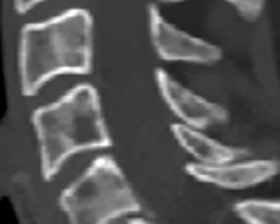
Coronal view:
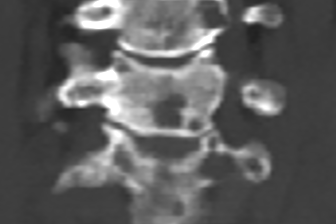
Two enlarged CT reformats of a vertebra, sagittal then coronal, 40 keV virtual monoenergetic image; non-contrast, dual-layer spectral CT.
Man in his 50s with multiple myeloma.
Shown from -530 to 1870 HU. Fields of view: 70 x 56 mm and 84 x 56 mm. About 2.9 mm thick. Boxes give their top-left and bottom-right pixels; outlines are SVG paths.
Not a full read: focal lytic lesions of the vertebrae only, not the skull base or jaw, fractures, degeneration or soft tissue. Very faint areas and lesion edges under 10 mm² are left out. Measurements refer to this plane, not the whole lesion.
Region: cervical spine.
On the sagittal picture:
- 8 mm lytic lesion, at x1=73 y1=115 x2=95 y2=143.
- 5 mm lytic lesion, at x1=77 y1=180 x2=95 y2=199.
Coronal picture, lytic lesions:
- Partly shown lytic lesion, at x1=198 y1=0 x2=226 y2=28.
- 9 mm lytic lesion, at x1=153 y1=94 x2=183 y2=126.
- 4 mm lytic lesion, at x1=154 y1=169 x2=171 y2=183.
- 10 mm lytic lesion, outline M212 139L218 163L212 175L204 176L198 174L196 168L211 152L209 144Z.
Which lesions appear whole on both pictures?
The lesion at x1=73 y1=115 x2=95 y2=143 (sagittal) is the one at x1=153 y1=94 x2=183 y2=126 (coronal): 6 mm front to back, 8 mm side to side, 8 mm tall.
Sagittal x1=77 y1=180 x2=95 y2=199 matches coronal x1=154 y1=169 x2=171 y2=183; AP 5 mm, transverse 4 mm, craniocaudal 5 mm.